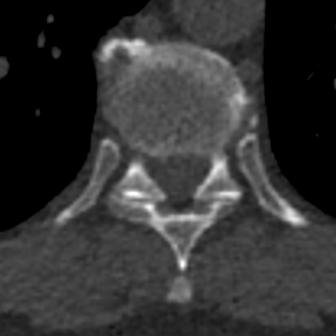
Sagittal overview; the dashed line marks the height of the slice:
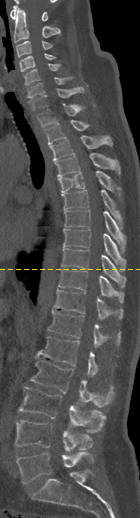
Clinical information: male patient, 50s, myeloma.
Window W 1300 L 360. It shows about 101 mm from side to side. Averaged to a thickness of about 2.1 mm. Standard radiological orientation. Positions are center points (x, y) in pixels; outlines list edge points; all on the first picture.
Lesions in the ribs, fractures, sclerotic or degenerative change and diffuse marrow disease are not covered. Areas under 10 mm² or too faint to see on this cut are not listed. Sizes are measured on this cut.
First image: axial CT slice, enlarged on the vertebra, conventional reconstruction; non-contrast, dual-layer spectral CT.
The slice cuts parts of T8, T9 and T10.
Spine lesions on this image:
No lytic lesion was outlined on this cut.